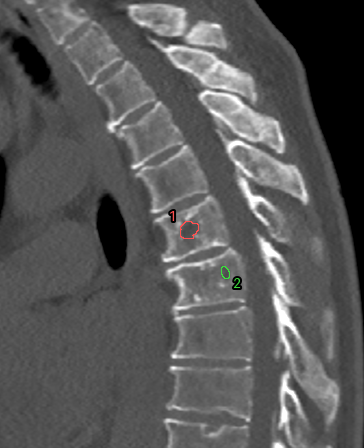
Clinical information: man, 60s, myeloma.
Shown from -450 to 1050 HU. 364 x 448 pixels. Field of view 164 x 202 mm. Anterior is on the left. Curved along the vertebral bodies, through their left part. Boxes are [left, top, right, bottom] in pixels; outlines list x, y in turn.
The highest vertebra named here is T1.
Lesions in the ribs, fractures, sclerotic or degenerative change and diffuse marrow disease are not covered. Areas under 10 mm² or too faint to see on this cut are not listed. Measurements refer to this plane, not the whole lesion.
Sagittal reconstruction of a spine CT, conventional image; low-dose, no contrast.
The image shows T1 to T10.
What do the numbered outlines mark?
1. 0.9 x 0.7 cm focal osteolytic lesion, at [181, 222, 197, 237]; attenuation near 0 HU.
2. Focal osteolytic lesion, 0.5 x 0.3 cm, at [222, 267, 228, 277].